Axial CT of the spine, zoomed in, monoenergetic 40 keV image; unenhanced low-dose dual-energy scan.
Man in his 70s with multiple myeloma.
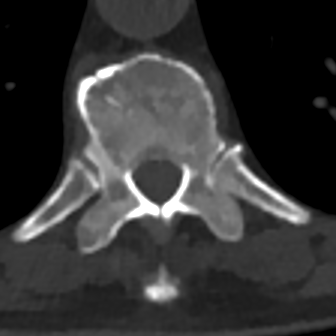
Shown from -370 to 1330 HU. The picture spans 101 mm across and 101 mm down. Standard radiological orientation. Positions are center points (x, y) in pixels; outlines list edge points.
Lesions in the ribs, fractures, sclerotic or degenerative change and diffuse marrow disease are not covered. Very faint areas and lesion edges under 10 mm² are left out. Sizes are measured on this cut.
Region: thoracic spine.
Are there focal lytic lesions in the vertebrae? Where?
[{"label": "focal osteolytic lesion", "size": "13 mm", "location": "outline (115, 73) (131, 84) (129, 90) (115, 81) (113, 88) (103, 98) (90, 92) (93, 86) (101, 87)"},
{"label": "focal osteolytic lesion", "size": "7 mm", "location": "center (151, 107)"}]